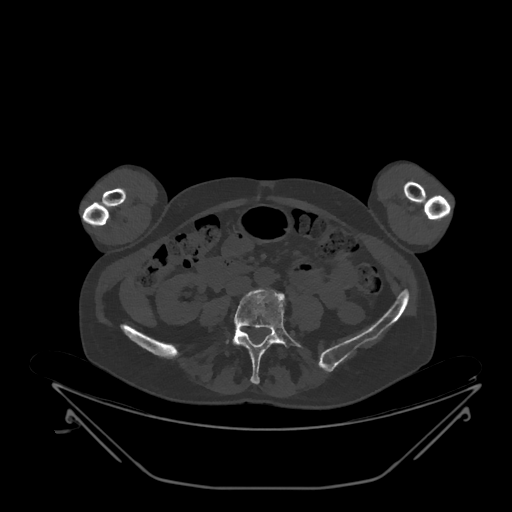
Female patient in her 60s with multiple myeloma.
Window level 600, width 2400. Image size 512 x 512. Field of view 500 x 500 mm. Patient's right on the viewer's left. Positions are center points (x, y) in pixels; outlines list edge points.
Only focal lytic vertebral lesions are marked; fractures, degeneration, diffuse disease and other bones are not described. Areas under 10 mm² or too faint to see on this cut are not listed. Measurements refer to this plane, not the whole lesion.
Axial CT slice of the trunk, 40 keV virtual monoenergetic image; non-contrast, dual-layer spectral CT.
Lumbar spine.
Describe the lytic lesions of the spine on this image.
18 by 10 mm focal osteolytic lesion, in 2 parts (size of the first), center (260, 319) and center (248, 312).